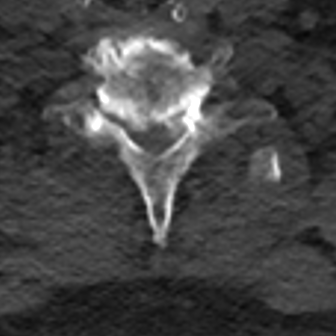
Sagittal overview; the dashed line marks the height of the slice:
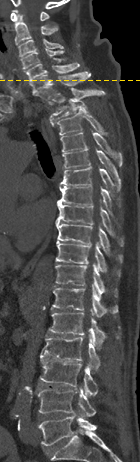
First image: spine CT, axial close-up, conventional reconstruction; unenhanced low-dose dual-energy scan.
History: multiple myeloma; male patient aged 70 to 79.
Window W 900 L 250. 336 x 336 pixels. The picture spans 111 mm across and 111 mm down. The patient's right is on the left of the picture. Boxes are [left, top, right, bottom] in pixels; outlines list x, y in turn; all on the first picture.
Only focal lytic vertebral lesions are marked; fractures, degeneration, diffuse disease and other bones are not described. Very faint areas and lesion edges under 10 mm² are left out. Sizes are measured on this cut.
The slice cuts parts of C5, C6, C7 and T1.
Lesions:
No lytic lesion is recorded on this cut.